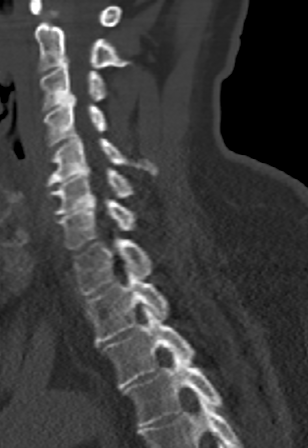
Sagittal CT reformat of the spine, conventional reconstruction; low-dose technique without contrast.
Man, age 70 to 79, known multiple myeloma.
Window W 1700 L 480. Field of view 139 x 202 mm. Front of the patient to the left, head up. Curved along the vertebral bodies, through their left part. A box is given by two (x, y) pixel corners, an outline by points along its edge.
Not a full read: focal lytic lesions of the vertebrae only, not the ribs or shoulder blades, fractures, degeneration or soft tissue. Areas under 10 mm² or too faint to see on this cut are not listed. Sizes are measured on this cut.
The image shows C1 to T5.
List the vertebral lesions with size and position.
Focal lytic lesion, 8 mm, at (96, 303)-(108, 318).
Total: one focal lytic lesion.